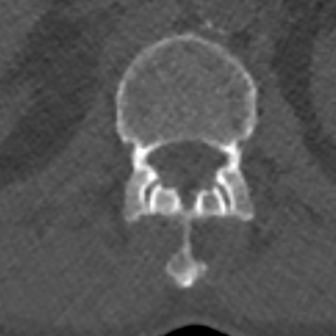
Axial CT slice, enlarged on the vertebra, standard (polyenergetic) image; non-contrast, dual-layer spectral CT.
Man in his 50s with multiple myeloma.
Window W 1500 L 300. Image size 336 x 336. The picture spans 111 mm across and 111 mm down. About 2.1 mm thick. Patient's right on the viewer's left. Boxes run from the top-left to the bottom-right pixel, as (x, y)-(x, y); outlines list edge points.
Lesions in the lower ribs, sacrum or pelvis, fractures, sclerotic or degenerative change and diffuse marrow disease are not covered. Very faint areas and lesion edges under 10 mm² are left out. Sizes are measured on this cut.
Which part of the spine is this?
Region: lumbar spine.
The slice cuts parts of L1 and L2.
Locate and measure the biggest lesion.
No lytic lesion is recorded on this cut.